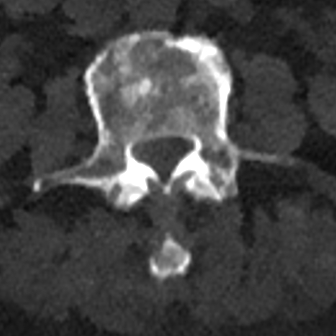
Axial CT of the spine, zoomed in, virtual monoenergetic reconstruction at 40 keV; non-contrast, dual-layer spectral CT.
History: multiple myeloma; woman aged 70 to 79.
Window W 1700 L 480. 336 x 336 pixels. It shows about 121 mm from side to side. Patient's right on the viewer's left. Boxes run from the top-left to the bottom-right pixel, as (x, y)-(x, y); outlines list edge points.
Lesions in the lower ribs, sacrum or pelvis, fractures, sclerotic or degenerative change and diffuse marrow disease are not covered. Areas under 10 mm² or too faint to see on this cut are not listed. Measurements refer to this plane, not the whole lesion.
The slice lies in the lumbar spine.
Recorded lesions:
| Label | Size on this cut | Position |
|---|---|---|
| osteolytic lesion | 1.0 x 0.7 cm | (85, 158)-(113, 177) |
| osteolytic lesion | 1.6 x 0.7 cm | seen as 2 separate areas, of which the first was measured, outline (118, 83) (121, 86) (118, 92) (113, 95) (118, 100) (116, 104) (118, 115) (110, 116) (108, 118) (110, 125) (107, 126) (101, 108) (104, 104) (104, 97) and (99, 51)-(115, 72) |